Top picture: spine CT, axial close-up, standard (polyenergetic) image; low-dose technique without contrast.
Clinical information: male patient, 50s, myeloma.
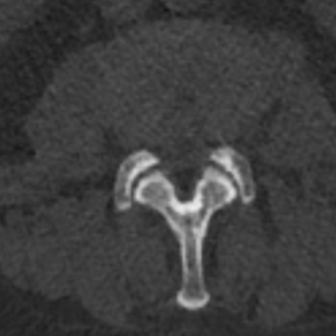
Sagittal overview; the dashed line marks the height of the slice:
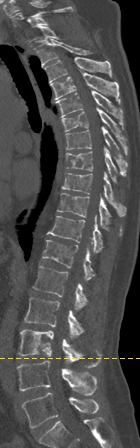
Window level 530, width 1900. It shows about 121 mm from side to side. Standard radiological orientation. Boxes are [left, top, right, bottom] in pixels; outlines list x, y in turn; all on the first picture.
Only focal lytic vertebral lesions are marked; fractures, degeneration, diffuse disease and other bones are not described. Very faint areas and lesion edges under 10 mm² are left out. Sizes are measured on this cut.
The slice cuts parts of L3 and L4.
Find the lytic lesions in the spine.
No lytic lesion was outlined on this cut.